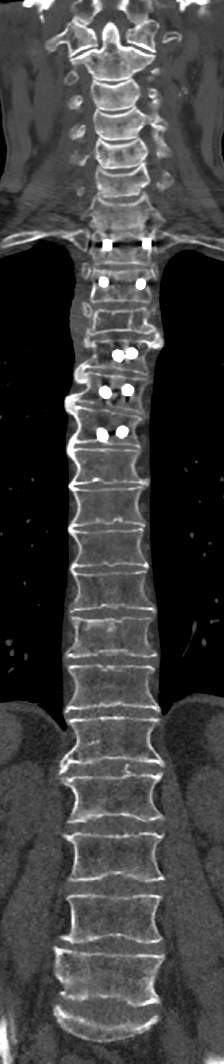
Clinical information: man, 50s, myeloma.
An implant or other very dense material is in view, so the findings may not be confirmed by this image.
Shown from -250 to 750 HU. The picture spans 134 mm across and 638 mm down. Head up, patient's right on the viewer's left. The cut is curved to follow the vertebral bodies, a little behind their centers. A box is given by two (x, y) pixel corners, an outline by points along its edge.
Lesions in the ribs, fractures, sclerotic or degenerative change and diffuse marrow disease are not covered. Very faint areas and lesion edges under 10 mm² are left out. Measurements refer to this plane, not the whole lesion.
Coronal CT reformat of the spine, conventional image; unenhanced low-dose dual-energy scan.
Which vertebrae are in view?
Levels shown: C1 to L5.
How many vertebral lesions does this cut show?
Twelve focal osteolytic lesions.
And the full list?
- 9 x 5 mm focal osteolytic lesion, at (108, 44)-(116, 56).
- 5 x 3 mm focal osteolytic lesion, at (115, 152)-(121, 157).
- 7 x 4 mm focal osteolytic lesion, at (132, 173)-(142, 179).
- 7 x 6 mm focal osteolytic lesion, at (139, 202)-(148, 213).
- 15 x 9 mm focal osteolytic lesion, in 2 parts (size of the first), (106, 313)-(126, 328) and (134, 312)-(142, 326).
- 11 x 7 mm focal osteolytic lesion, at (85, 458)-(101, 470).
- 7 x 4 mm focal osteolytic lesion, at (123, 499)-(132, 505).
- 19 x 11 mm focal osteolytic lesion, at (83, 577)-(105, 605).
- 19 x 7 mm focal osteolytic lesion, at (88, 675)-(119, 687).
- 12 x 9 mm focal osteolytic lesion, at (122, 732)-(137, 750).
- 10 x 6 mm focal osteolytic lesion, at (88, 842)-(98, 855).
- 11 x 6 mm focal osteolytic lesion, at (140, 914)-(149, 931).